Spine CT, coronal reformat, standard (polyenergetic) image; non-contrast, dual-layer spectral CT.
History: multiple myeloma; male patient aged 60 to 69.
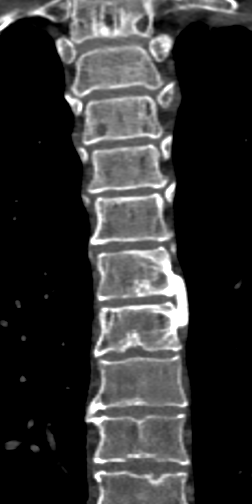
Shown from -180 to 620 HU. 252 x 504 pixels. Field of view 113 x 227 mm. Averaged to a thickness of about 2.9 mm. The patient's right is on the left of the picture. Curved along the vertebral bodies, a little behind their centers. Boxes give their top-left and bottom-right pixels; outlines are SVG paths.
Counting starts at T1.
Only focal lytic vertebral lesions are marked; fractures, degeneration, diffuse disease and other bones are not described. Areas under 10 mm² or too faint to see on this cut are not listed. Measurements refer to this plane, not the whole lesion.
Levels shown: T1 to T10.
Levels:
T1: x1=71 y1=0 x2=153 y2=42
T2: x1=71 y1=45 x2=161 y2=95
T3: x1=82 y1=96 x2=162 y2=144
T4: x1=88 y1=145 x2=166 y2=192
T5: x1=91 y1=194 x2=170 y2=244
T6: x1=97 y1=247 x2=185 y2=299
T7: x1=95 y1=299 x2=187 y2=355
T8: x1=88 y1=357 x2=187 y2=411
T9: x1=90 y1=414 x2=189 y2=463
T10: x1=95 y1=472 x2=187 y2=503
Findings:
| Finding | Size | Location |
|---|---|---|
| focal osteolytic lesion | 6 x 3 mm | x1=104 y1=15 x2=111 y2=26 |
| focal osteolytic lesion | 7 x 5 mm | x1=136 y1=16 x2=148 y2=30 |
| focal osteolytic lesion | 6 x 5 mm | x1=94 y1=124 x2=106 y2=135 |
| focal osteolytic lesion | 5 x 3 mm | x1=106 y1=225 x2=112 y2=235 |
| focal osteolytic lesion | 4 x 3 mm | x1=101 y1=339 x2=107 y2=347 |